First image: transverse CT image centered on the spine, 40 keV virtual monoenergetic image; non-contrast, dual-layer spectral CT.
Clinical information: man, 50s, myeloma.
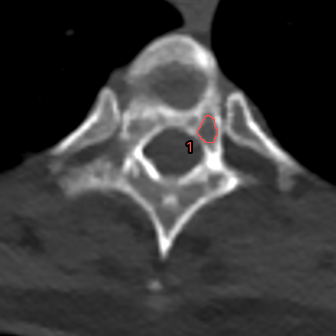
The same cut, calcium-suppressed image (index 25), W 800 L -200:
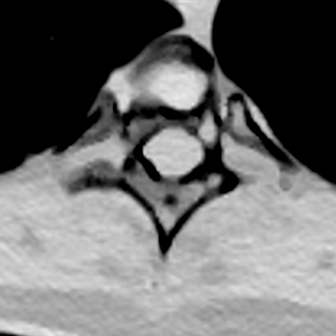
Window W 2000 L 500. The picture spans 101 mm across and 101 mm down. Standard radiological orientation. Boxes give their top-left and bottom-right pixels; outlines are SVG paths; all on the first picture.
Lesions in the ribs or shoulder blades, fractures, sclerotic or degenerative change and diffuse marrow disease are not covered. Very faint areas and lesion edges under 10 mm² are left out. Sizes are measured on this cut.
The slice lies in the thoracic spine.
Vertebra: x1=65 y1=87 x2=245 y2=252.
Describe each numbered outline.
1. 8 x 5 mm osteolytic lesion, at x1=198 y1=116 x2=216 y2=141.